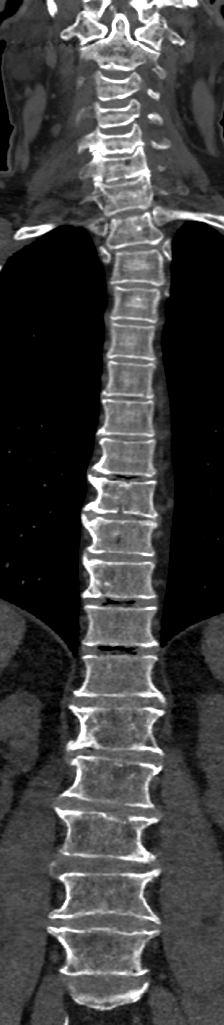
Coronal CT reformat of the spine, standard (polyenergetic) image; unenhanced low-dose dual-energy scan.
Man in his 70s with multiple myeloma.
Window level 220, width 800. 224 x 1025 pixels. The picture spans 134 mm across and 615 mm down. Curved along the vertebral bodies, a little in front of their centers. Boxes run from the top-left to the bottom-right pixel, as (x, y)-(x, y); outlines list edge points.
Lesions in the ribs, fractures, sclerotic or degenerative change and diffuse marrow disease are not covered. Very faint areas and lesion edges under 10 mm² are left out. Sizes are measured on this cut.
The image shows C1 to L5.
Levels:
C1: (60, 11)-(183, 49)
C2: (80, 13)-(165, 77)
C3: (78, 71)-(159, 101)
C4: (77, 99)-(161, 127)
C5: (78, 124)-(168, 153)
C6: (79, 147)-(163, 182)
C7: (87, 174)-(180, 215)
T1: (106, 212)-(162, 248)
T2: (111, 250)-(164, 284)
T3: (111, 287)-(159, 322)
T4: (106, 324)-(154, 359)
T5: (103, 362)-(155, 397)
T6: (98, 399)-(154, 436)
T7: (93, 438)-(155, 476)
T8: (83, 475)-(157, 517)
T9: (82, 516)-(156, 555)
T10: (83, 557)-(155, 598)
T11: (83, 605)-(157, 646)
T12: (74, 654)-(164, 702)
L1: (66, 706)-(163, 753)
L2: (61, 756)-(160, 807)
L3: (56, 808)-(157, 861)
L4: (49, 869)-(159, 922)
L5: (47, 927)-(158, 975)
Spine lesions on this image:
Lytic lesion, 5 x 3 mm, at (124, 160)-(131, 164).
Lytic lesion, 7 x 4 mm, at (99, 195)-(106, 206).
Lytic lesion, 7 x 4 mm, at (143, 227)-(149, 237).
Lytic lesion, 4 x 3 mm, at (137, 531)-(142, 537).
Lytic lesion, 7 x 5 mm, at (106, 571)-(115, 580).
Lytic lesion, 5 x 3 mm, at (145, 740)-(152, 745).
Lytic lesion, 9 x 5 mm, at (113, 768)-(126, 778).
Lytic lesion, 11 x 9 mm, at (74, 820)-(89, 835); mean about 20 HU.
Lytic lesion, 8 x 6 mm, at (125, 824)-(134, 836).